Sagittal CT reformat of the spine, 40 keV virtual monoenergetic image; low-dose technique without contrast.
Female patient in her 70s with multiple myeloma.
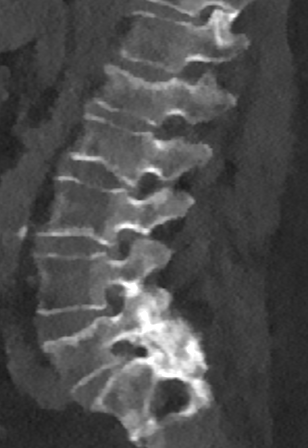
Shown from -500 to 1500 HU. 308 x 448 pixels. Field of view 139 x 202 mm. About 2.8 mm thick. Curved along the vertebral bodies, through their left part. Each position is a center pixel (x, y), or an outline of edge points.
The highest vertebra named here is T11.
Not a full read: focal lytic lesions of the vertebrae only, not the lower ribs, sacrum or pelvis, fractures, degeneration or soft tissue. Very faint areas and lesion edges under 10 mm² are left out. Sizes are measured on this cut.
Vertebrae in view: T11 to L5.
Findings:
| Finding | Size | Location |
|---|---|---|
| focal lytic lesion | 7 x 5 mm | center (92, 149) |
| focal lytic lesion | 7 x 5 mm | center (51, 303) |